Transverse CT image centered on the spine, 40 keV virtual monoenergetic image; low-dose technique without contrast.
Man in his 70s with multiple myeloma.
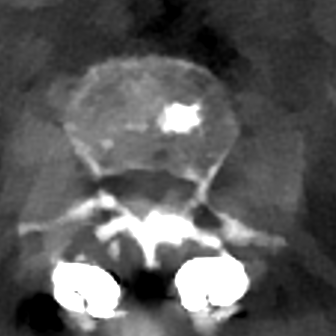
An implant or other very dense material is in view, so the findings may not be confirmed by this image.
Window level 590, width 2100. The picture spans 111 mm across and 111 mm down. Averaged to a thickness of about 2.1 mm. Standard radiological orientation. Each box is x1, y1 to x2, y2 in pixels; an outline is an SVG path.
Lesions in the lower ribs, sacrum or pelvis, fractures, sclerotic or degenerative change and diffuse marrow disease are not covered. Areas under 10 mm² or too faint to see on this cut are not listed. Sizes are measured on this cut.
Lumbar spine.
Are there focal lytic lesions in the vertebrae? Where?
No focal lytic lesion is marked on this image.